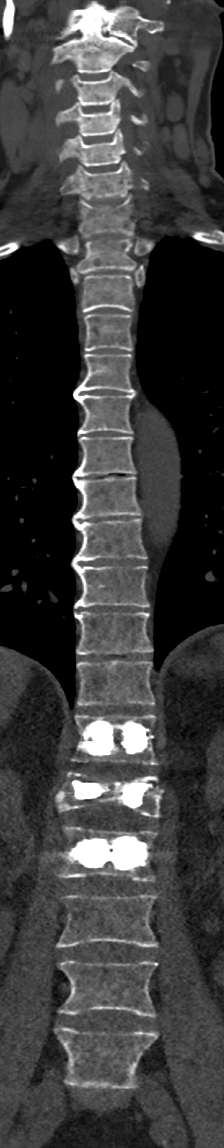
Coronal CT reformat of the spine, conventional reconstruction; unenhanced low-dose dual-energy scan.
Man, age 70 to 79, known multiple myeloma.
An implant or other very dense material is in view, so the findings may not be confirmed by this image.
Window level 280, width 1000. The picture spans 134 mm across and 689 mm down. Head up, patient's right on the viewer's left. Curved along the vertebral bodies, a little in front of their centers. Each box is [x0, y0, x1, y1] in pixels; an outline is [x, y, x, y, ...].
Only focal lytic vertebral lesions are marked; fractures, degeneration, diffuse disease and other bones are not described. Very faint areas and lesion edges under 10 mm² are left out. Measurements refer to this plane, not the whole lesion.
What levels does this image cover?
Vertebrae in view: C1 to L5.
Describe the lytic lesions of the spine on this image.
Focal lytic lesion, 6 mm, at [86, 212, 94, 218].
Focal lytic lesion, 5 mm, at [94, 259, 99, 265].
Focal lytic lesion, 5 mm, at [92, 327, 98, 334].